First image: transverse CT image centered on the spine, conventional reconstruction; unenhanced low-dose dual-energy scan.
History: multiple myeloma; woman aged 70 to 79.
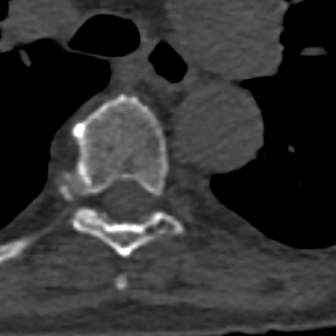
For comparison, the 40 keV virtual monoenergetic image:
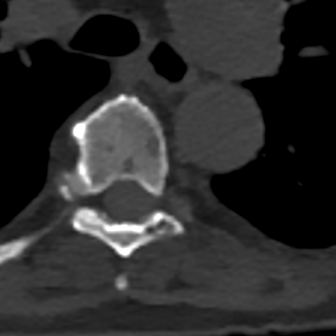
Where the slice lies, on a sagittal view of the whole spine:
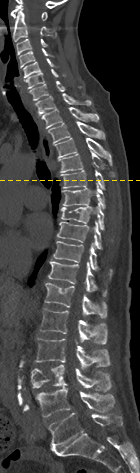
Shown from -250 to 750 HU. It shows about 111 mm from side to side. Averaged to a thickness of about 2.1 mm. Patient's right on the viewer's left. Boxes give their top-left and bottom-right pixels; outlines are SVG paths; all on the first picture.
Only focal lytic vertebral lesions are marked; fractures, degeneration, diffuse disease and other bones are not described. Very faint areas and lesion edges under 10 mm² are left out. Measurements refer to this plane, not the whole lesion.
The slice passes through T6.
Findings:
Lytic lesion, 0.5 x 0.3 cm, at x1=124 y1=157 x2=132 y2=170.
Lytic lesion, 0.6 x 0.4 cm, at x1=146 y1=136 x2=158 y2=154.